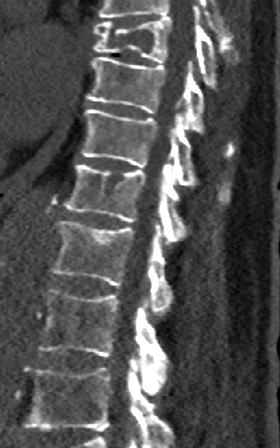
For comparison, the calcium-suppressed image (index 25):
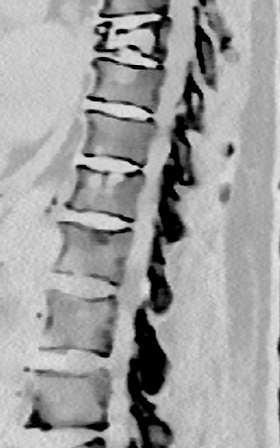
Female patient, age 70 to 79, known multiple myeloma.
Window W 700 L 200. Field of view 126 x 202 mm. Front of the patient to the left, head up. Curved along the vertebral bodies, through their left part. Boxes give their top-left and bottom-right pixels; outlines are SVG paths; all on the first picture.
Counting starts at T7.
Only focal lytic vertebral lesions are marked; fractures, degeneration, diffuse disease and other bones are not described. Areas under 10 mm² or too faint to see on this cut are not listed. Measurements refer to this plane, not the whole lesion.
First image: sagittal CT reformat of the spine, conventional image; low-dose technique without contrast.
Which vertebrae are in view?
Vertebrae in view: T7 to L3.
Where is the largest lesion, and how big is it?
21 by 11 mm lytic lesion, at x1=108 y1=27 x2=153 y2=52.
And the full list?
21 by 11 mm lytic lesion, at x1=108 y1=27 x2=153 y2=52.
9 by 7 mm lytic lesion, at x1=117 y1=66 x2=133 y2=84.
7 by 5 mm lytic lesion, at x1=108 y1=172 x2=122 y2=183.